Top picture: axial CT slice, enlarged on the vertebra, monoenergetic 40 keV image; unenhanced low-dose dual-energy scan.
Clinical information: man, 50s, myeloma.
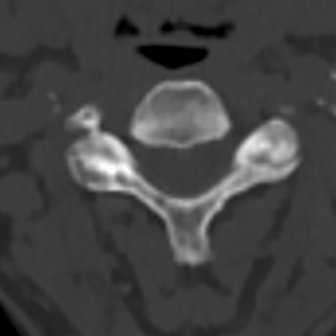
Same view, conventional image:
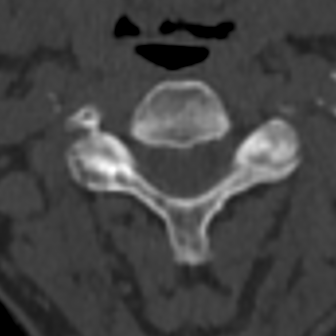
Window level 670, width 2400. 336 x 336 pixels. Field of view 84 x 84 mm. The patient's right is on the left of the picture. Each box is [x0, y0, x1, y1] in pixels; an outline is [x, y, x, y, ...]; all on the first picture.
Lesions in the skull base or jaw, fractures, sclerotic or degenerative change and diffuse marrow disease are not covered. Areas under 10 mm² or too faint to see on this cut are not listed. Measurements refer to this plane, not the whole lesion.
Cervical spine.
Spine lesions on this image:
No lytic lesion was outlined on this cut.